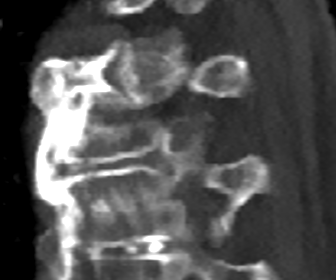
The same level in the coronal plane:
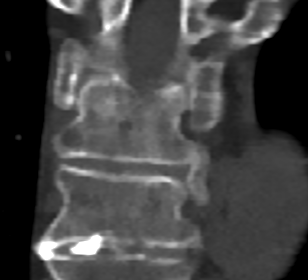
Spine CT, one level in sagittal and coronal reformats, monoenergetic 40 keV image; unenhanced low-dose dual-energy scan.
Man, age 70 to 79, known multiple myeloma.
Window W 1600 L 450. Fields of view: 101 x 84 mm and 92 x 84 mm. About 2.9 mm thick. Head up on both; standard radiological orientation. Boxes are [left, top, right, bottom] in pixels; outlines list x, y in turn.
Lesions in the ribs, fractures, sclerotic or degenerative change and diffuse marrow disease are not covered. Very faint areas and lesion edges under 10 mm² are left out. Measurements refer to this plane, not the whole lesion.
Region: thoracic spine.
The pictures are centered on T7. Neighbors in view: T6, T8 and T9.
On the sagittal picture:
- 7 mm osteolytic lesion, at [127, 128, 148, 148].
- Partly shown osteolytic lesion, at [71, 262, 122, 279].
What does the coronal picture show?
6 mm osteolytic lesion, at [60, 128, 79, 145].
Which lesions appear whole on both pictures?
The lesion at [127, 128, 148, 148] (sagittal) is the one at [60, 128, 79, 145] (coronal).